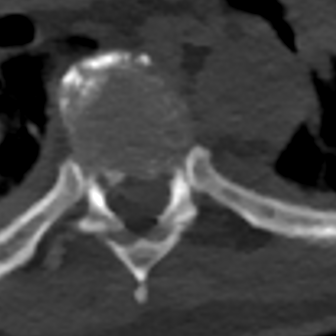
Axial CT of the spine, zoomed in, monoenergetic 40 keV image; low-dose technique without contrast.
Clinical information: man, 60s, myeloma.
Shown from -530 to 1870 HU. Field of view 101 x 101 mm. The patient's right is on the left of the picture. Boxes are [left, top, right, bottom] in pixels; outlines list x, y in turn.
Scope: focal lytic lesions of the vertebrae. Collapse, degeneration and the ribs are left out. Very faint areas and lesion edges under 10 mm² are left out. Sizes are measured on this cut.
The slice lies in the thoracic spine.
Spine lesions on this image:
No lytic lesion is recorded on this cut.